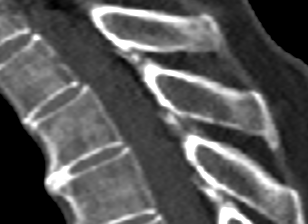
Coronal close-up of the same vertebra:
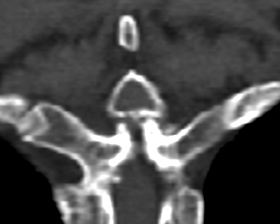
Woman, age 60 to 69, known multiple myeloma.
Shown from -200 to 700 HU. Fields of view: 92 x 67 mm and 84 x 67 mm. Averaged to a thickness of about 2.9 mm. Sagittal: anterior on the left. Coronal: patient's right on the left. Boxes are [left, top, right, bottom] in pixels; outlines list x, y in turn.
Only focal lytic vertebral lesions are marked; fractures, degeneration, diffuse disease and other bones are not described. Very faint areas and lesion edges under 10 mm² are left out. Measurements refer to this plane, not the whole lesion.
Two enlarged CT reformats of a vertebra, sagittal then coronal, standard (polyenergetic) image; low-dose technique without contrast.
Thoracic spine.
The pictures are centered on T3. Neighbors in view: T1, T2, T4 and T5.
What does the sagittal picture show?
- 11 by 5 mm focal lytic lesion, outline [75, 182, 84, 182, 88, 193, 98, 201, 98, 208, 93, 213, 87, 208, 86, 202, 74, 195].
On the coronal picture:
- 10 by 7 mm focal lytic lesion, outline [132, 86, 144, 92, 148, 103, 144, 106, 118, 108, 117, 98, 124, 89].